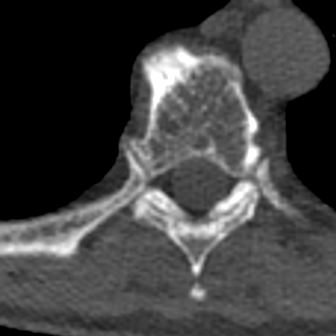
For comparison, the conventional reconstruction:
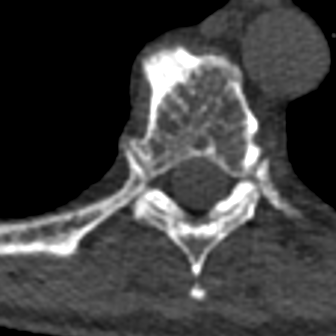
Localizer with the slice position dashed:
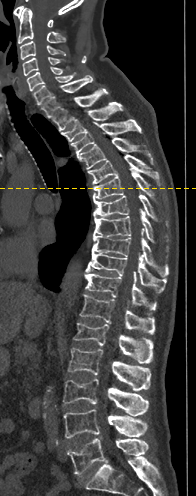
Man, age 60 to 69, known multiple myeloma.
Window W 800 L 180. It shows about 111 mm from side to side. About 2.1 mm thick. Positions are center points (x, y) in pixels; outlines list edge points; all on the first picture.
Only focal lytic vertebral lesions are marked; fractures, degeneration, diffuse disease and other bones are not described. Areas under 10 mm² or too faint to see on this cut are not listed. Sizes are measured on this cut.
Top picture: axial CT of the spine, zoomed in, monoenergetic 120 keV image; low-dose, no contrast.
Levels in the slice: T6 and T7.
Spine lesions on this image:
[{"label": "osteolytic lesion", "size": "5 by 4 mm", "location": "center (157, 148)"},
{"label": "osteolytic lesion", "size": "6 by 4 mm", "location": "center (167, 123)"},
{"label": "osteolytic lesion", "size": "8 by 5 mm", "location": "seen as 2 separate areas, of which the first was measured, center (228, 110) and center (223, 132)"}]